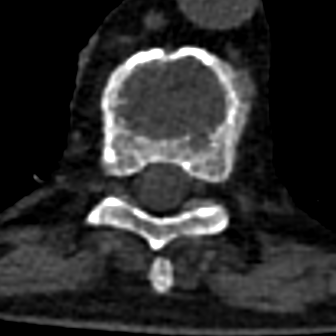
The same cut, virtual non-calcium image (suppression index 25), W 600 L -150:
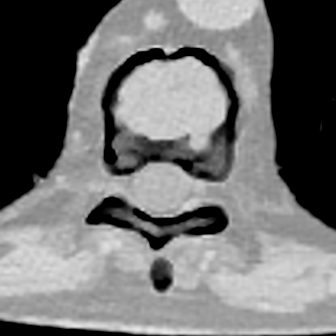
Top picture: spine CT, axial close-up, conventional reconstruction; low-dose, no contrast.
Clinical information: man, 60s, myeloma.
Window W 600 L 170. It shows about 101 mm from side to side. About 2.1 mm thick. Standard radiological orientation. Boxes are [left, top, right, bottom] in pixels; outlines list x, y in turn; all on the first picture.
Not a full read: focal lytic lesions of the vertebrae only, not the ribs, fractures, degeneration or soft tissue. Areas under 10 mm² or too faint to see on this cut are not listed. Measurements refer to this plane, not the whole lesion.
Region: thoracic spine.
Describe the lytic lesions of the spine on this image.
| Label | Size on this cut | Position |
|---|---|---|
| osteolytic lesion | 3.3 x 2.7 cm | outline [191, 56, 214, 72, 224, 99, 224, 118, 209, 127, 208, 141, 198, 151, 190, 145, 189, 134, 152, 139, 118, 115, 124, 102, 118, 92, 135, 72] |